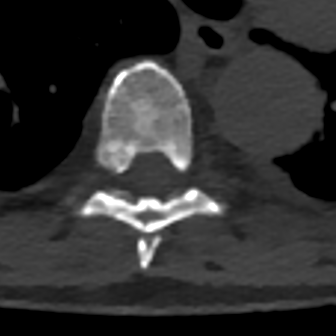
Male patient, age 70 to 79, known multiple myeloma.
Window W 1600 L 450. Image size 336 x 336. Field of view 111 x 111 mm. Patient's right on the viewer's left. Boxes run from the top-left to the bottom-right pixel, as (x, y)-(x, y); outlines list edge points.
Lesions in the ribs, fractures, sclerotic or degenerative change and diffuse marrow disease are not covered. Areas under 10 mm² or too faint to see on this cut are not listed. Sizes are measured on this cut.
Transverse CT image centered on the spine, monoenergetic 40 keV image; low-dose technique without contrast.
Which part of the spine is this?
Region: thoracic spine.
Vertebra: (82, 61)-(222, 231).
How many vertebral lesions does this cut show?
No lytic lesion is recorded on this cut.